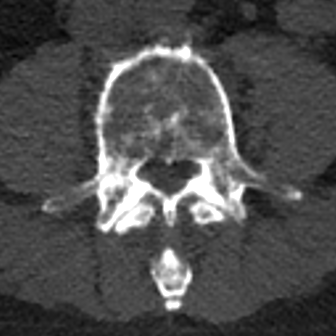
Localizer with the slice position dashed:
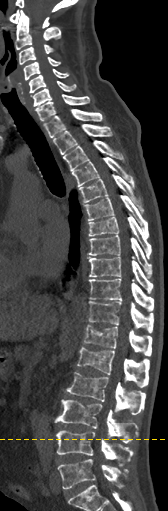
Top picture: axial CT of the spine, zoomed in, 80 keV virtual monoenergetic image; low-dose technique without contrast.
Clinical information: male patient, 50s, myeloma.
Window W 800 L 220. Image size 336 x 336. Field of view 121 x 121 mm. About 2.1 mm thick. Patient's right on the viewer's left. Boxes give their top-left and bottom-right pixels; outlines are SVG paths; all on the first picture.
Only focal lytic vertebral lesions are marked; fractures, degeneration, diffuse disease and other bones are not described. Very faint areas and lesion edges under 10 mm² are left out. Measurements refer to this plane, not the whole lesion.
Levels in the slice: L3 and L4.
L4 lies at x1=43 y1=45 x2=300 y2=231.
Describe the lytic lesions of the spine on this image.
34 x 22 mm osteolytic lesion, in 3 parts (size of the first), outline M155 58H159V64L144 71V82L150 84L156 94L169 100L174 110L159 120L153 114L152 103L147 102L139 108V128L122 133L119 141L108 138L102 128L112 119L110 115L115 109V105L108 100L113 85L119 76Z, outline M193 84H196L204 92V103L197 108V114L209 126H219L223 130V137L212 146H204L197 135L191 133L182 124L190 112L189 105L183 97L187 95V90Z and x1=126 y1=131 x2=173 y2=157.
Total: one osteolytic lesion.